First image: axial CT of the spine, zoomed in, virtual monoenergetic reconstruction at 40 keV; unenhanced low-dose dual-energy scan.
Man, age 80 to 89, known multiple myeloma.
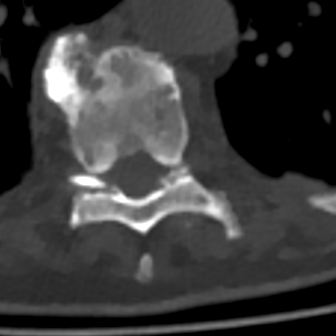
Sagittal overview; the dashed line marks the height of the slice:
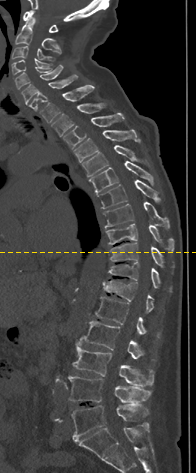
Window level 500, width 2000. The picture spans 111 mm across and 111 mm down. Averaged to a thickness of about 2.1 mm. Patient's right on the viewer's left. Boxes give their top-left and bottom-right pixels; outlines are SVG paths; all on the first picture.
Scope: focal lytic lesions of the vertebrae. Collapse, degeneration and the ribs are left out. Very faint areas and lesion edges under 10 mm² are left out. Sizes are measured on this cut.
Level: T10.
Recorded lesions:
[{"label": "lytic lesion", "size": "9 by 6 mm", "location": "x1=78 y1=67 x2=101 y2=91"}]